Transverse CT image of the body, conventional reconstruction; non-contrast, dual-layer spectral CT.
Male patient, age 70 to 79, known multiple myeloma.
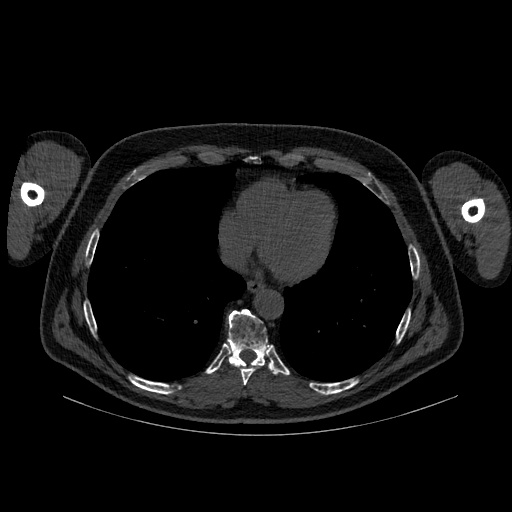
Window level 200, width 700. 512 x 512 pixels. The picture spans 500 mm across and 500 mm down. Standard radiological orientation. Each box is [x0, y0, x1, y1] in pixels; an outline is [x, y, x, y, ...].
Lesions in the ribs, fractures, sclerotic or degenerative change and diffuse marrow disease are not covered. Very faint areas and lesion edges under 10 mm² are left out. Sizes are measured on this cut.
The slice lies in the thoracic spine.
Levels in the slice: T9 and T10.
Findings:
- Focal osteolytic lesion, 1.5 x 0.9 cm, seen as 2 separate areas, of which the first was measured, [255, 324, 263, 337] and [250, 323, 255, 330].